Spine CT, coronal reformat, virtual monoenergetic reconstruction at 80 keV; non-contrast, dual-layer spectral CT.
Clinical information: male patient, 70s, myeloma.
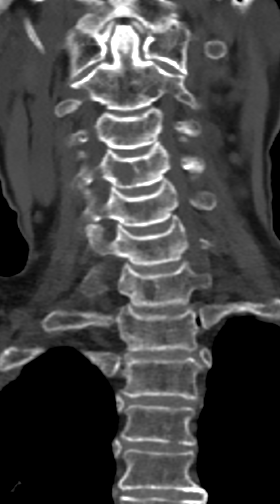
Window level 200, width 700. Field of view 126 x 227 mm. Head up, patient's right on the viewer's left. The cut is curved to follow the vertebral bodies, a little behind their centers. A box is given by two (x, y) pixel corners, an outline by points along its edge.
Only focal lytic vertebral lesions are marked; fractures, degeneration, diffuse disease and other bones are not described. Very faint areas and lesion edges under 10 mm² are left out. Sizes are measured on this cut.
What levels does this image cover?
The image shows C1 to T5.
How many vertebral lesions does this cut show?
Six focal osteolytic lesions.
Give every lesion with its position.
Focal osteolytic lesion, 16 x 9 mm, at (118, 70)-(137, 103).
Focal osteolytic lesion, 5 x 4 mm, at (146, 86)-(155, 96).
Focal osteolytic lesion, 11 x 9 mm, at (112, 163)-(134, 184).
Focal osteolytic lesion, 14 x 6 mm, at (126, 203)-(156, 217).
Focal osteolytic lesion, 8 x 5 mm, at (137, 242)-(152, 253).
Focal osteolytic lesion, 8 x 5 mm, at (143, 281)-(154, 298).